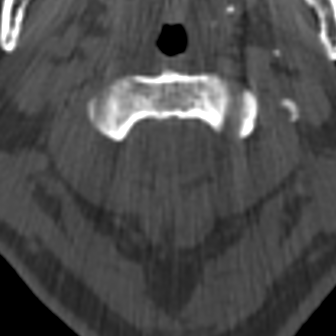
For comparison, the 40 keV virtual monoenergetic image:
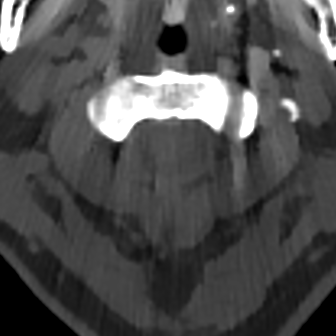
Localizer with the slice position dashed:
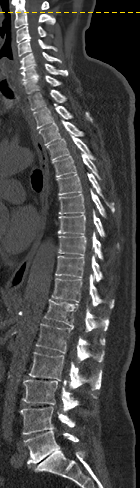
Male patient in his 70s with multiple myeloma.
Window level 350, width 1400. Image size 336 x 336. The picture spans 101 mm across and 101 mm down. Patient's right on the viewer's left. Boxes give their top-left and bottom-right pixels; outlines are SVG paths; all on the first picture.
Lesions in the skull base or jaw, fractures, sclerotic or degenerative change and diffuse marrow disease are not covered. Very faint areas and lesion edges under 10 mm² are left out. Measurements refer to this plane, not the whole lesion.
Top picture: axial CT of the spine, zoomed in, conventional image; low-dose technique without contrast.
The slice cuts parts of C1 and C2.
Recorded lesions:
No lytic lesion is recorded on this cut.